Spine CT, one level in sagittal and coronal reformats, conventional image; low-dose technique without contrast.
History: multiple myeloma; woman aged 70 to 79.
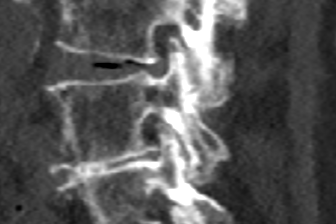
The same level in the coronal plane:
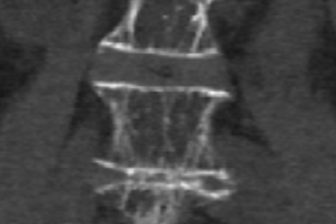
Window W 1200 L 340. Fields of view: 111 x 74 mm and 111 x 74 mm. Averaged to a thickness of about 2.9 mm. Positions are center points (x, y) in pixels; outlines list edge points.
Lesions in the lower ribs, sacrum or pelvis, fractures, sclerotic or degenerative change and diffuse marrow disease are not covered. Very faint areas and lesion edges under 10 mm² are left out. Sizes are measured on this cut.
Lumbar spine.
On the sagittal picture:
- Partly shown osteolytic lesion, outline (73, 0) (82, 0) (80, 3) (85, 7) (96, 5) (101, 8) (110, 4) (123, 12) (132, 7) (136, 0) (147, 0) (146, 15) (130, 29) (121, 25) (117, 20) (111, 33) (108, 33) (101, 24) (88, 28) (79, 23) (77, 32) (70, 42) (66, 37) (72, 32) (72, 26) (75, 23).
- 26 x 19 mm osteolytic lesion, outline (107, 86) (114, 91) (120, 89) (127, 95) (130, 112) (127, 141) (122, 150) (95, 144) (82, 157) (72, 106) (84, 99) (92, 101) (99, 98) (102, 89).
- 9 x 5 mm osteolytic lesion, at center (158, 96).
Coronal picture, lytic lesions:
Partly shown osteolytic lesion, outline (143, 0) (189, 0) (195, 6) (189, 17) (194, 32) (192, 42) (179, 42) (176, 47) (156, 47) (153, 44) (141, 47) (134, 39) (134, 25).
24 x 12 mm osteolytic lesion, in 2 parts (size of the first), center (145, 126) and center (186, 124).
8 x 6 mm osteolytic lesion, at center (139, 200).